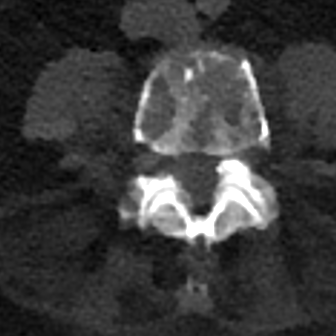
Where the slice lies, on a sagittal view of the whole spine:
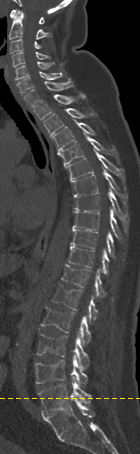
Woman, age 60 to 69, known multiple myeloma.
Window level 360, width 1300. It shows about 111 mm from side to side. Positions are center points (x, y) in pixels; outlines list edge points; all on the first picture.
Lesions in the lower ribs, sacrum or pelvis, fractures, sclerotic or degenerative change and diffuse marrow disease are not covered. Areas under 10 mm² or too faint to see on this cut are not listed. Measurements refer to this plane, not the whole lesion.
First image: transverse CT image centered on the spine, virtual monoenergetic reconstruction at 40 keV; unenhanced low-dose dual-energy scan.
The slice cuts parts of L4 and L5.
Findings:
Focal lytic lesion, 2.0 x 1.0 cm, at center (158, 107). Focal lytic lesion, 1.2 x 0.9 cm, seen as 3 separate areas, of which the first was measured, center (220, 80), center (201, 124) and center (233, 113).
Total: two focal lytic lesions. Largest: 2.0 x 1.0 cm.